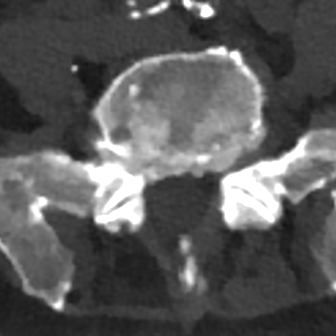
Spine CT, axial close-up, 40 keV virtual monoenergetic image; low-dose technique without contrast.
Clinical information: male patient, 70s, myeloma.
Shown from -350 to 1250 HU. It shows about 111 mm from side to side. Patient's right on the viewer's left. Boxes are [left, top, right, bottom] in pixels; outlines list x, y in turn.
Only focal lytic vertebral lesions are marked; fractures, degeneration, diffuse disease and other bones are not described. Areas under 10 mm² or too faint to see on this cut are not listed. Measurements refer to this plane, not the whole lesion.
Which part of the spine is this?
Lumbar spine.
The slice passes through L5.
Vertebra: [91, 46, 273, 276].
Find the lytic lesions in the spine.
Focal lytic lesion, 7 x 5 mm, at [110, 126, 131, 141].